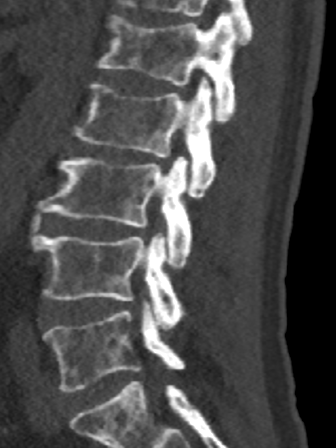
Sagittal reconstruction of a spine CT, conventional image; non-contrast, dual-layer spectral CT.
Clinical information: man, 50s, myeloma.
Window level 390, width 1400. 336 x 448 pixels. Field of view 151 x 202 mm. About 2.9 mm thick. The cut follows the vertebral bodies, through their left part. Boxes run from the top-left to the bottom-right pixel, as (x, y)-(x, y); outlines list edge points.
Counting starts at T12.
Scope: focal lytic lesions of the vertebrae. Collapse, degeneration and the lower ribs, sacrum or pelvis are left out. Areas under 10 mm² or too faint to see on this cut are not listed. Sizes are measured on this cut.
The image shows T12 to L5.
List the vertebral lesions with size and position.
Focal lytic lesion, partly shown, at (135, 0)-(145, 6). Focal lytic lesion, 24 mm, at (143, 32)-(193, 62). 22 mm focal lytic lesion, in 2 parts (size of the first), outline (102, 96) (118, 98) (119, 106) (110, 111) (112, 113) (111, 119) (106, 128) (101, 130) (106, 133) (107, 137) (104, 140) (96, 140) (94, 136) (91, 136) (87, 132) (87, 129) (94, 121) (105, 114) (99, 110) (99, 100) and (139, 100)-(166, 134). 29 mm focal lytic lesion, outline (95, 166) (100, 167) (100, 185) (105, 188) (111, 186) (109, 179) (114, 169) (123, 169) (127, 175) (125, 178) (130, 181) (128, 186) (130, 195) (115, 204) (122, 210) (121, 212) (88, 212) (77, 208) (76, 198) (68, 198) (69, 194) (76, 190) (74, 186) (81, 183) (81, 177) (87, 169). 13 mm focal lytic lesion, in 2 parts (size of the first), (99, 246)-(124, 273) and (76, 259)-(91, 273). 14 mm focal lytic lesion, in 6 parts (size of the first), (68, 356)-(93, 380), (124, 352)-(136, 364), (72, 329)-(84, 341), (119, 320)-(132, 330), (95, 323)-(112, 331) and (108, 339)-(115, 347).
Total: six focal lytic lesions.